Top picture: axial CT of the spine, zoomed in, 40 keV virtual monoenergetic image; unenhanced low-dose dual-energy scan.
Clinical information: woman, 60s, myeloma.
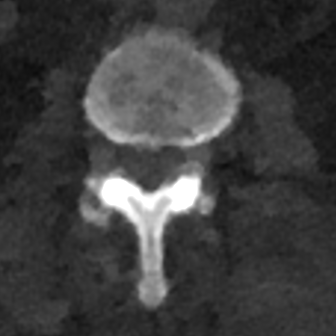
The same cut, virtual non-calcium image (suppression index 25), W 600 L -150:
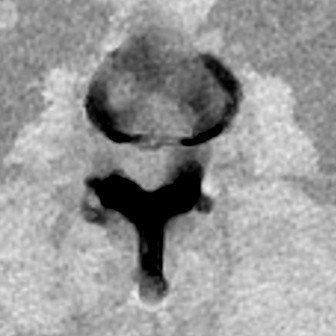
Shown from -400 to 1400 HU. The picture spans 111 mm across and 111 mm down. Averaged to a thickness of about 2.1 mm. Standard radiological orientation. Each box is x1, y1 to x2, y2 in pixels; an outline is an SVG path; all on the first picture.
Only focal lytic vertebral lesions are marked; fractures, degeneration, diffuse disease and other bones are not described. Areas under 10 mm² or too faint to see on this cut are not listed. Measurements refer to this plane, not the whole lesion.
The slice lies in the lumbar spine.
Levels in the slice: L3 and L4.
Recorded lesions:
No lytic lesion is recorded on this cut.